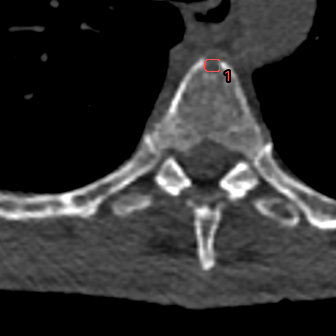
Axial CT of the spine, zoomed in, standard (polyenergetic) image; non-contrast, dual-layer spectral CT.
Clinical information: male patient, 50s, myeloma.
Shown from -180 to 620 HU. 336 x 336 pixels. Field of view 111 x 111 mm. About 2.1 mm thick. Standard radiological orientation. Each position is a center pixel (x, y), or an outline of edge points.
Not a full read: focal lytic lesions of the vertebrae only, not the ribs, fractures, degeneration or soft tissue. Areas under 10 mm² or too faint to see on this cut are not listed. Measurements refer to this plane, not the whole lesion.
Thoracic spine.
Levels in the slice: T4 and T5.
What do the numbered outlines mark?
1. 5 by 3 mm focal osteolytic lesion, at center (211, 65).